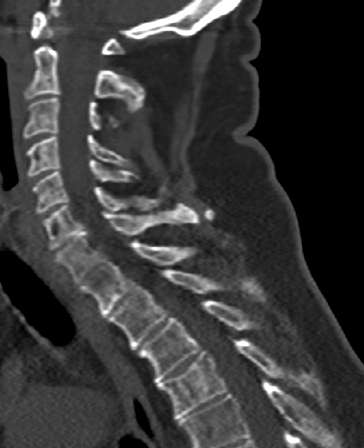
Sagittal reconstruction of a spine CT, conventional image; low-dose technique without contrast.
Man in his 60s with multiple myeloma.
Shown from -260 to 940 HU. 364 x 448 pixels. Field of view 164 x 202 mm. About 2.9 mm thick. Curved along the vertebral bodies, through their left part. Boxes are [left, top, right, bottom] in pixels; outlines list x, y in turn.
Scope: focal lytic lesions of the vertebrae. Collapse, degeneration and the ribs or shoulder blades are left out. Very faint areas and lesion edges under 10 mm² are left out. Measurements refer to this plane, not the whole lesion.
The image shows C1 to T6.
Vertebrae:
C1: [31, 11, 123, 55]
C2: [25, 47, 144, 110]
C3: [23, 98, 117, 136]
C4: [27, 136, 127, 175]
C5: [33, 161, 134, 212]
C6: [44, 187, 158, 248]
C7: [55, 203, 197, 283]
T1: [81, 241, 188, 316]
T2: [109, 270, 262, 348]
T3: [140, 301, 249, 382]
T4: [158, 339, 322, 418]
T5: [179, 380, 340, 447]
T6: [238, 431, 303, 447]
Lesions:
7 by 3 mm osteolytic lesion, at [51, 219, 58, 234].
6 by 5 mm osteolytic lesion, at [92, 278, 102, 289].
4 by 3 mm osteolytic lesion, at [168, 330, 175, 337].
9 by 4 mm osteolytic lesion, in 2 parts (size of the first), [185, 382, 197, 397] and [167, 383, 182, 399].
5 by 3 mm osteolytic lesion, at [205, 427, 211, 437].